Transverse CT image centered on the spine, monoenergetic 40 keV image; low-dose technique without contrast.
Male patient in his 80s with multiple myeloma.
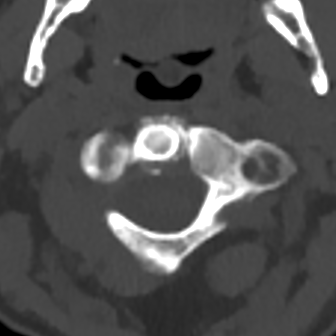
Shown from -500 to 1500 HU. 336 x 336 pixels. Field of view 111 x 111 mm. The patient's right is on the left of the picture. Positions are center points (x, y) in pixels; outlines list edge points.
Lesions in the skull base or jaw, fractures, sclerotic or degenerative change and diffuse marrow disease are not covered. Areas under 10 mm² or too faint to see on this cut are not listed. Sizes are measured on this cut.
The slice cuts parts of C1 and C2.
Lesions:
No lytic lesion was outlined on this cut.